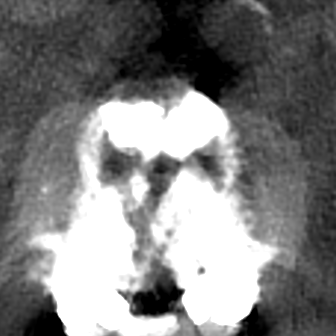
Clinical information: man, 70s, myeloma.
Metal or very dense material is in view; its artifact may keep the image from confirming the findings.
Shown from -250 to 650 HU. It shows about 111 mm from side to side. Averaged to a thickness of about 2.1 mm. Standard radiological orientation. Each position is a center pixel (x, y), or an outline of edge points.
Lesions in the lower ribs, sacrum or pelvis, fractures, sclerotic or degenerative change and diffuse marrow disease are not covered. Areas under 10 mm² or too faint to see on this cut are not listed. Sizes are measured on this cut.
Spine CT, axial close-up, monoenergetic 80 keV image; unenhanced low-dose dual-energy scan.
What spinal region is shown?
Region: lumbar spine.
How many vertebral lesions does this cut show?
No lytic lesion is recorded on this cut.